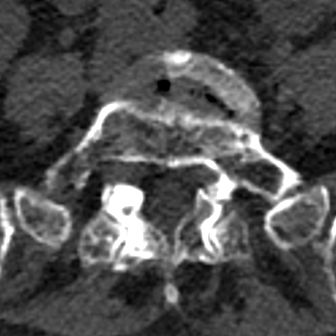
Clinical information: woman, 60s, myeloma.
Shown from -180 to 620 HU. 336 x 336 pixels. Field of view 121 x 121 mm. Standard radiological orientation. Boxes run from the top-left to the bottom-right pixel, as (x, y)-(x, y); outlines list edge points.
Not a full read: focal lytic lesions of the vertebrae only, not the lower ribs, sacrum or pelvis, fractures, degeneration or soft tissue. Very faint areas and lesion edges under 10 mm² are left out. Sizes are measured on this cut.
Transverse CT image centered on the spine, conventional image; unenhanced low-dose dual-energy scan.
Lumbar spine.
Lesions:
Focal lytic lesion, 1.0 x 0.4 cm, at (130, 121)-(155, 136). 0.7 x 0.4 cm focal lytic lesion, at (205, 129)-(224, 139).
In all, two focal lytic lesions on this image. The largest measures 1.0 x 0.4 cm.